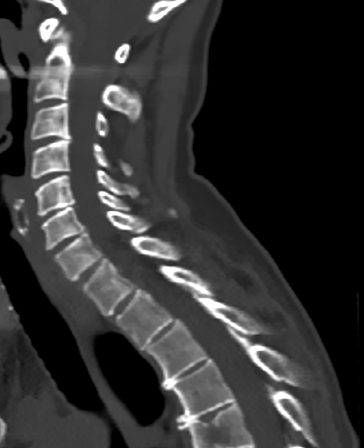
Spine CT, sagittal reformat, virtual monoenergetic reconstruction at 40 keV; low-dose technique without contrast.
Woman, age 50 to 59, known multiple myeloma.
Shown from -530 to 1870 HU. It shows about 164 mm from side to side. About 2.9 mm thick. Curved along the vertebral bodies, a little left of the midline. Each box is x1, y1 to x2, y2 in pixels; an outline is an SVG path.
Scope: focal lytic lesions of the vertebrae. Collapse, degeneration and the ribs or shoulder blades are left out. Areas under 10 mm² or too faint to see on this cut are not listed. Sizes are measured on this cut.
Levels shown: C1 to T5.
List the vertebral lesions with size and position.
Partly shown focal lytic lesion, at x1=201 y1=424 x2=230 y2=447.